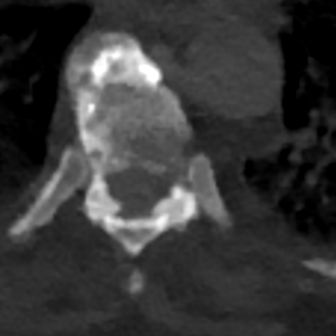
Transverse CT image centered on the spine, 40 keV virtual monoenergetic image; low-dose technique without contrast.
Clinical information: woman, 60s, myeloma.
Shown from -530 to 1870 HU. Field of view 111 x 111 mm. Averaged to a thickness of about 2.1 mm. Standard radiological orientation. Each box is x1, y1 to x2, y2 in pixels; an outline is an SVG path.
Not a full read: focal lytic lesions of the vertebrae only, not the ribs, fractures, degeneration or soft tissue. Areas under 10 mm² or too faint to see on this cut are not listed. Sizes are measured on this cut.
The slice lies in the thoracic spine.
Vertebra: x1=68 y1=33 x2=194 y2=213.
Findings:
No lytic lesion is recorded on this cut.